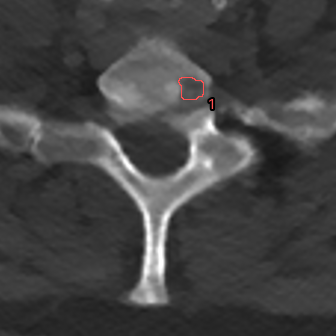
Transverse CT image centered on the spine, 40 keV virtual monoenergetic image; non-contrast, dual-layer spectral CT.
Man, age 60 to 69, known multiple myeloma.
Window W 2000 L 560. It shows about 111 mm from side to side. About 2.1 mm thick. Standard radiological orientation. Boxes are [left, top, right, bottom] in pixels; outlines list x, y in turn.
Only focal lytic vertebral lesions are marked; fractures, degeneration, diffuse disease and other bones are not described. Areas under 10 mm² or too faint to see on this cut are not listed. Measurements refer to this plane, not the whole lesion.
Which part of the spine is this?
The slice lies in the cervical and thoracic spine.
The slice cuts parts of C7 and T1.
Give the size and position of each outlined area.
1. Lytic lesion, 9 x 7 mm, at [179, 78, 202, 98].